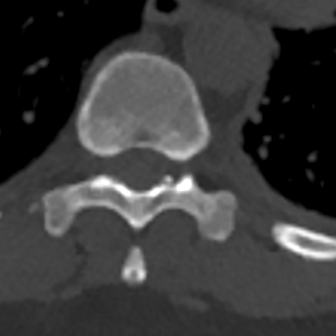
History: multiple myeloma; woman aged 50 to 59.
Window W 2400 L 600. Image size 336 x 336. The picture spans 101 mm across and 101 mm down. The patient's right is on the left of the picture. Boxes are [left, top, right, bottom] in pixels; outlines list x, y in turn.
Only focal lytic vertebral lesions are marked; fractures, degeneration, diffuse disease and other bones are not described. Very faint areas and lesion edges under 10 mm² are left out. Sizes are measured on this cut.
Axial CT slice, enlarged on the vertebra, virtual monoenergetic reconstruction at 40 keV; low-dose, no contrast.
Region: thoracic spine.
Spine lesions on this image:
No lytic lesion is recorded on this cut.